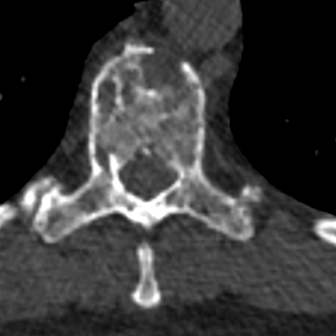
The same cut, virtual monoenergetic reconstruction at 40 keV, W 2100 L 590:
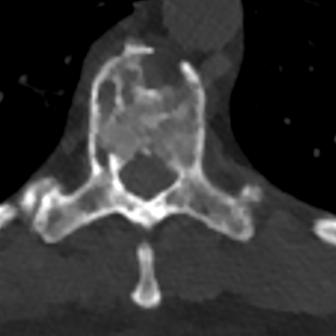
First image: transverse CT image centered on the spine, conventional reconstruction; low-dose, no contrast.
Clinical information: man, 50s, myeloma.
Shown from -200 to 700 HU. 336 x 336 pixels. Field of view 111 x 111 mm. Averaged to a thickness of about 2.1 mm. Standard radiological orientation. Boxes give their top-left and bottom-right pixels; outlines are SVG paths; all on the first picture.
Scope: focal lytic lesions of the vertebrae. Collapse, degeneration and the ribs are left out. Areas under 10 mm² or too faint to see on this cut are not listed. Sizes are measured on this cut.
Region: thoracic spine.
Levels in the slice: T10 and T11.
The vertebra's cross-section is at x1=36 y1=42 x2=251 y2=242.
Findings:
6 by 4 mm lytic lesion, at x1=95 y1=147 x2=106 y2=165. Lytic lesion, 12 by 6 mm, at x1=98 y1=80 x2=115 y2=115. 11 by 4 mm lytic lesion, at x1=122 y1=71 x2=135 y2=103. Lytic lesion, 16 by 13 mm, at x1=141 y1=49 x2=183 y2=88.
In all, four lytic lesions on this image. Largest: 16 by 13 mm.